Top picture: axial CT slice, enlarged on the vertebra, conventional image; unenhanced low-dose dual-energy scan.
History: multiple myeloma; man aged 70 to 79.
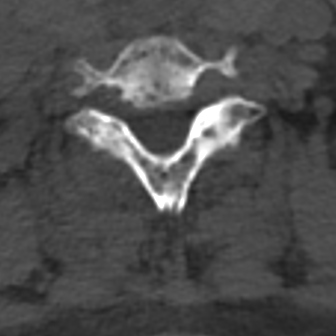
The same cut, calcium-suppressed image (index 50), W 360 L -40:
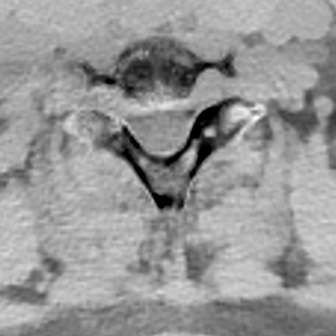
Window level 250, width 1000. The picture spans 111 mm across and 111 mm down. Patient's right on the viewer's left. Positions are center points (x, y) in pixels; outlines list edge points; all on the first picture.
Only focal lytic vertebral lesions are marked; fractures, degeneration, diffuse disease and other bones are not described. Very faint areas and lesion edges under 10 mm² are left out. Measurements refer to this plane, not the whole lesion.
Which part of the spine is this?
The slice lies in the cervical spine.
Levels in the slice: C6 and C7.
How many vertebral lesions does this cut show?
One lytic lesion.
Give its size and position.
- Lytic lesion, 0.5 x 0.3 cm, seen as 2 separate areas, of which the first was measured, center (183, 59) and center (167, 53).